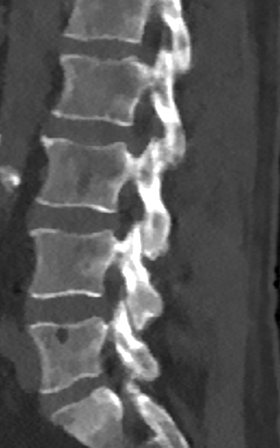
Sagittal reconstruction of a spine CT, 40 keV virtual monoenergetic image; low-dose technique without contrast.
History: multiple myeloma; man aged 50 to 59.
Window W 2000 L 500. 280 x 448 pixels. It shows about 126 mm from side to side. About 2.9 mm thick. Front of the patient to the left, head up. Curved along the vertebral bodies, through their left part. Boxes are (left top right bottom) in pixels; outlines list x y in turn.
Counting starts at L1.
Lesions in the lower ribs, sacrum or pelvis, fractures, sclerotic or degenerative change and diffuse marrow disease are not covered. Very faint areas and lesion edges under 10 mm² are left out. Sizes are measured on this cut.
The image shows L1 to L5.
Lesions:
13 by 6 mm focal osteolytic lesion, at (77 168 91 195).
7 by 6 mm focal osteolytic lesion, at (55 328 67 343).